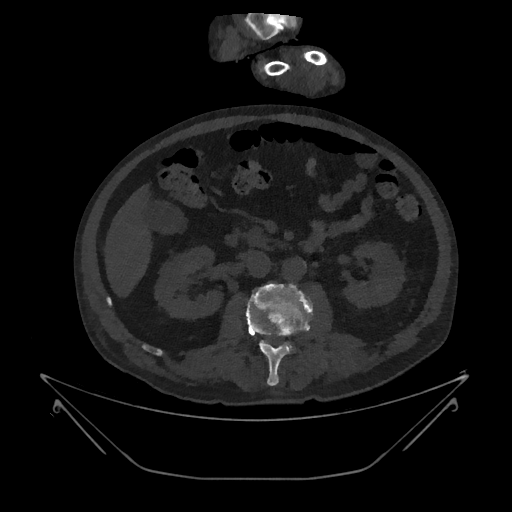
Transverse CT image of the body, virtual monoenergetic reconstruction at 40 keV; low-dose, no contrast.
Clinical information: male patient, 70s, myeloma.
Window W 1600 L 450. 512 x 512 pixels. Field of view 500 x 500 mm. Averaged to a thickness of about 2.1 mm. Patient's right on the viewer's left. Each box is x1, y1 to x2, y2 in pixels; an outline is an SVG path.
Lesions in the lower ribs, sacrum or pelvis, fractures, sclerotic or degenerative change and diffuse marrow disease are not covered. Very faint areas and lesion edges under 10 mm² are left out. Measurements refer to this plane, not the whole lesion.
Region: lumbar spine.
The vertebra's cross-section is at x1=246 y1=284 x2=308 y2=385.
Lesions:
No lytic lesion is recorded on this cut.